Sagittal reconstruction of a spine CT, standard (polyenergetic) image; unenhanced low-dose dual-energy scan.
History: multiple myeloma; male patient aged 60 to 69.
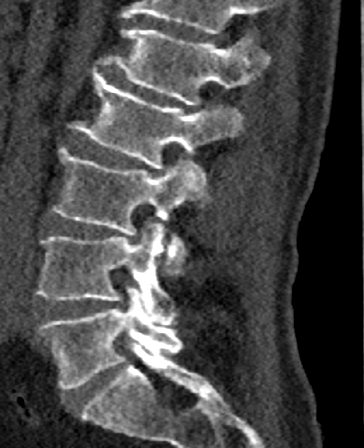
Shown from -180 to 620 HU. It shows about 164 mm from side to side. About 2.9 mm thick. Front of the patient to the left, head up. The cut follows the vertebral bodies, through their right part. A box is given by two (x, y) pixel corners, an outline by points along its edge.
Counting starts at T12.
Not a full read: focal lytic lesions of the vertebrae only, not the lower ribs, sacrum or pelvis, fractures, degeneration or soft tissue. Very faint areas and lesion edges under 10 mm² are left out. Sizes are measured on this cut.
Levels shown: T12 to L5.
Levels:
T12: (121, 0)-(283, 33)
L1: (102, 29)-(270, 105)
L2: (78, 72)-(242, 168)
L3: (54, 149)-(205, 273)
L4: (37, 224)-(175, 325)
L5: (39, 288)-(181, 389)
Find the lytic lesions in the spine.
No focal lytic lesion is marked on this image.